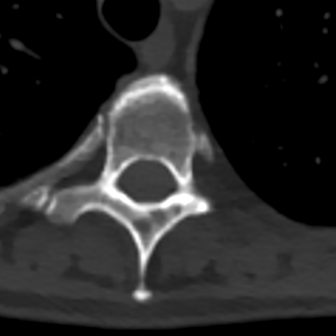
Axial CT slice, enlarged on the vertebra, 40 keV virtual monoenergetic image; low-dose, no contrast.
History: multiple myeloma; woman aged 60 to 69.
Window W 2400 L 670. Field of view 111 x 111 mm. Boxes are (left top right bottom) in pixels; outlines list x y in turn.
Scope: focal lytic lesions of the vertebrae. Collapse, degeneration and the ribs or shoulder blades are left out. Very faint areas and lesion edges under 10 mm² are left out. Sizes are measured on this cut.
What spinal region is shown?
Region: thoracic spine.
Level: T4.
The vertebra's cross-section is at (47 87 211 301).
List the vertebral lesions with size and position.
No lytic lesion was outlined on this cut.